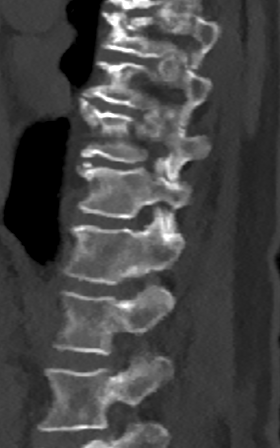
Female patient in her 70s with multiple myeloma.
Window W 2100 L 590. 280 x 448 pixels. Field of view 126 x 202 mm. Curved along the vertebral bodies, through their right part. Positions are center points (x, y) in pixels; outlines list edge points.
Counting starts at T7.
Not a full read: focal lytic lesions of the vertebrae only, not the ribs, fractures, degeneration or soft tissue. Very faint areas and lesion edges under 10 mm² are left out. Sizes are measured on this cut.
Sagittal CT reformat of the spine, virtual monoenergetic reconstruction at 40 keV; low-dose technique without contrast.
Vertebrae in view: T7 to L3.
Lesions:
Focal lytic lesion, 6 mm, at center (133, 46). 14 mm focal lytic lesion, at center (83, 398). 11 mm focal lytic lesion, at center (138, 388).
Summary: three focal lytic lesions. The largest measures 14 mm.